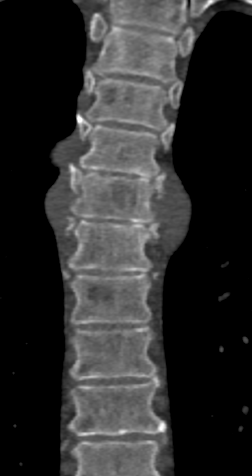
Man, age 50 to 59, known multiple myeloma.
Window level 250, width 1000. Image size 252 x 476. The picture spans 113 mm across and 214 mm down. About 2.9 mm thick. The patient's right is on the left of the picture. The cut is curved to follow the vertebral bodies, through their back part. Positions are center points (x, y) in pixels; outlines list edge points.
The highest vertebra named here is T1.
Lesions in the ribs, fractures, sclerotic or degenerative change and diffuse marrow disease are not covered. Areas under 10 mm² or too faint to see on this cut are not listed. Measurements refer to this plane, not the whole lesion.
Spine CT, coronal reformat, conventional image; unenhanced low-dose dual-energy scan.
Vertebrae in view: T1 to T10.
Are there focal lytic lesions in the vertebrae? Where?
Osteolytic lesion, partly visible, at center (155, 3). Osteolytic lesion, 5 mm, at center (110, 47). Osteolytic lesion, 8 mm, at center (110, 96). 14 mm osteolytic lesion, at center (123, 194). 14 mm osteolytic lesion, at center (100, 293). Osteolytic lesion, 7 mm, at center (86, 423).
Total: six osteolytic lesions.